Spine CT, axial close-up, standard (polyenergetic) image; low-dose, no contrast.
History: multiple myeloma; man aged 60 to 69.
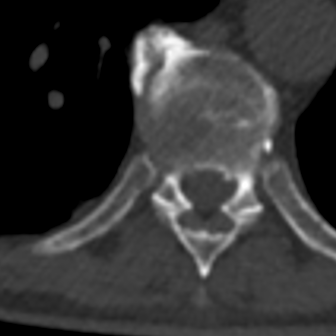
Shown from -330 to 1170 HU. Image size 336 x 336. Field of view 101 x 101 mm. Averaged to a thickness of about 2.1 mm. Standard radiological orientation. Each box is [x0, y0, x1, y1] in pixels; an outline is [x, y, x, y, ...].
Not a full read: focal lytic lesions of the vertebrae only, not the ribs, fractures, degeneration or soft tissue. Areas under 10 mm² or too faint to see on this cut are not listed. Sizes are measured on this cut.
Thoracic spine.
Spine lesions on this image:
No lytic lesion was outlined on this cut.